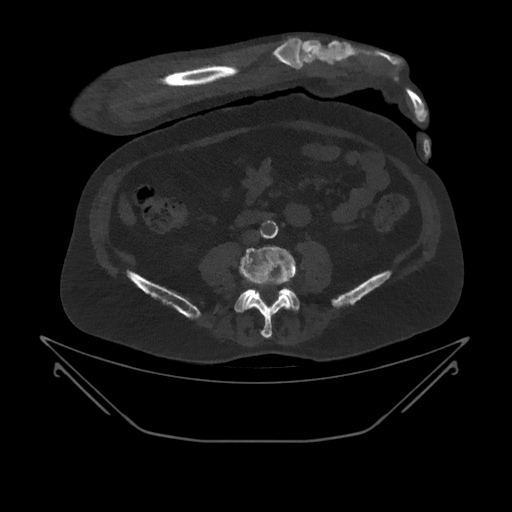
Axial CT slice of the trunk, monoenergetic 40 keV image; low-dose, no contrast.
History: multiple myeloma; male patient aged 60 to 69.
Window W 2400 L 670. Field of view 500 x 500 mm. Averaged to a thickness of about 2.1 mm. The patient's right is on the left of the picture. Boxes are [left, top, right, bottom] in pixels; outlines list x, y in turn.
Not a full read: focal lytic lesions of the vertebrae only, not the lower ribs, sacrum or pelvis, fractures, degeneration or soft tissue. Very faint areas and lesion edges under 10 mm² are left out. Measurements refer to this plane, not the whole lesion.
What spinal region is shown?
Lumbar spine.
The slice cuts parts of L4 and L5.
L4 lies at [240, 247, 295, 337].
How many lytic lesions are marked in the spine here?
Two osteolytic lesions.
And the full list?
- 22 mm osteolytic lesion, in 2 parts (size of the first), [244, 252, 256, 274] and [261, 250, 268, 264].
- 6 mm osteolytic lesion, at [279, 254, 283, 259].